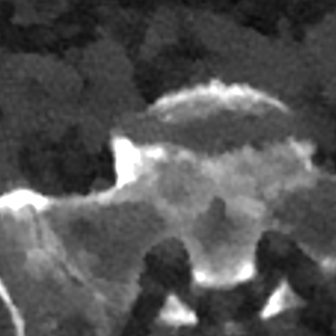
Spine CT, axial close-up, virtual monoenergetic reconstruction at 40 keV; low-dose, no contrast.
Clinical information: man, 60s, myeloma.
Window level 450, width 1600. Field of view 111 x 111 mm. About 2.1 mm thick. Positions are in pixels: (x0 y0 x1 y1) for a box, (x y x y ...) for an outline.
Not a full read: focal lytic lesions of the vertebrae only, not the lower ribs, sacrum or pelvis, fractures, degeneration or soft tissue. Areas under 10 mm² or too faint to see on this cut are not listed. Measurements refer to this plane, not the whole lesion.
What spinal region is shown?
The slice lies in the lumbar spine.
The slice passes through L5.
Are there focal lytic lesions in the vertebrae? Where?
No focal lytic lesion is marked on this image.